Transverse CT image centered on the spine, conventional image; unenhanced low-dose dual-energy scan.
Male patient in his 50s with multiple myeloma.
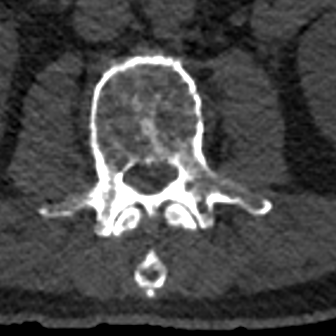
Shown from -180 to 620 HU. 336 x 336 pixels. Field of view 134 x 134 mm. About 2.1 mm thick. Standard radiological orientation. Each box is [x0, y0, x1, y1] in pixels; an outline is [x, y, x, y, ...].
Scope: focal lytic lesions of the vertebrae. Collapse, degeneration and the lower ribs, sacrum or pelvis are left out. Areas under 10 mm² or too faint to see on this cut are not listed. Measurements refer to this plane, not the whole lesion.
Lumbar spine.
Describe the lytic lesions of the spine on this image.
5 x 3 mm focal lytic lesion, at [144, 271, 155, 278].
39 x 22 mm focal lytic lesion, in 2 parts (size of the first), outline [150, 66, 175, 73, 179, 81, 186, 84, 186, 93, 193, 100, 193, 105, 185, 101, 181, 107, 186, 114, 195, 114, 195, 134, 176, 139, 173, 151, 163, 145, 156, 126, 156, 103, 159, 102, 162, 109, 171, 109, 172, 104, 159, 94, 154, 94, 149, 101, 140, 101, 137, 94, 126, 94, 118, 83, 120, 74, 137, 76, 147, 73] and outline [106, 84, 109, 85, 108, 91, 117, 102, 131, 108, 138, 126, 134, 138, 136, 140, 149, 139, 150, 143, 146, 150, 127, 150, 125, 141, 113, 131, 111, 120, 97, 122, 99, 98, 103, 94].
9 x 7 mm focal lytic lesion, at [106, 149, 126, 170].